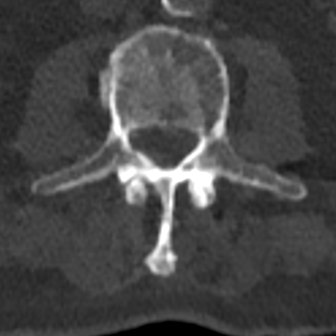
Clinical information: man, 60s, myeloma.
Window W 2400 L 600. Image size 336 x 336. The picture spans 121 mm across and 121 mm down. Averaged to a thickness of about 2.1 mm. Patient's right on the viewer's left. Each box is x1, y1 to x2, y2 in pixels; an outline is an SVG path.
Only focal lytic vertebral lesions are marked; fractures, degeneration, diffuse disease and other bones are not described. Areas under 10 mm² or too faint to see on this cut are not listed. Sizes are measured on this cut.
Transverse CT image centered on the spine, monoenergetic 40 keV image; unenhanced low-dose dual-energy scan.
Region: lumbar spine.
Recorded lesions:
[{"label": "lytic lesion", "size": "43 x 18 mm", "location": "in 2 parts (size of the first), outline M163 33L170 38L182 37L187 44L203 47L220 69L217 76L223 86V98L209 134L205 132V111L199 106V72L205 70V59L194 58L192 62L184 64L178 61L177 53L173 55L166 44L163 46L166 52L154 56L142 38L152 37L154 34L158 37Z and outline M161 68L171 72V101L182 105V115L171 121L159 118V110L164 107V88L159 80V69Z"}]